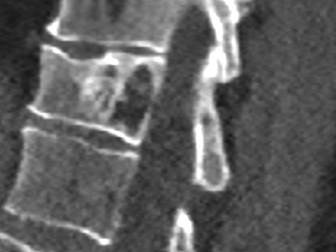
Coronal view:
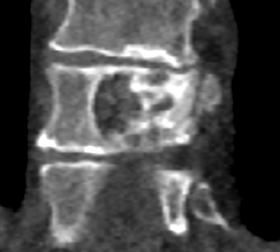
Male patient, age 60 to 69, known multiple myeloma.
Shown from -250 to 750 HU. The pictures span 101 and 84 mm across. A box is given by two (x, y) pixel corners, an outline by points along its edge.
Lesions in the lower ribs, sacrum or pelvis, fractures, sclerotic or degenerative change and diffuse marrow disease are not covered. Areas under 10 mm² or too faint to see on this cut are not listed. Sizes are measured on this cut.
Sagittal and coronal CT close-ups of one vertebra, conventional reconstruction; low-dose technique without contrast.
Thoracic and lumbar spine.
The pictures are centered on T11. Neighbors in view: T10, T12 and L1.
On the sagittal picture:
Partly shown focal lytic lesion, at (105, 0)-(123, 22). 19 x 9 mm focal lytic lesion, outline (139, 67) (145, 67) (149, 71) (150, 82) (139, 84) (137, 91) (145, 93) (151, 101) (147, 104) (137, 128) (133, 130) (122, 120) (112, 117) (112, 114) (117, 104) (127, 100) (125, 86) (132, 80); attenuation near -20 HU.
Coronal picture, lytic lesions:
Focal lytic lesion, partly shown, at (173, 0)-(181, 19). 19 x 8 mm focal lytic lesion, at (95, 74)-(124, 134); attenuation near 0 HU.
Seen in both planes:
Sagittal (112, 67)-(151, 130) matches coronal (95, 74)-(124, 134).